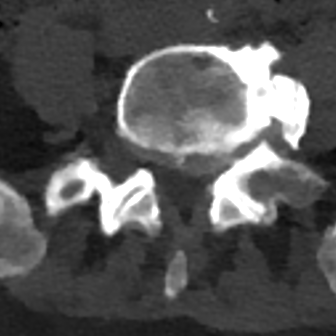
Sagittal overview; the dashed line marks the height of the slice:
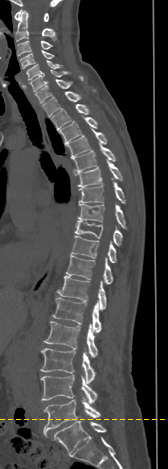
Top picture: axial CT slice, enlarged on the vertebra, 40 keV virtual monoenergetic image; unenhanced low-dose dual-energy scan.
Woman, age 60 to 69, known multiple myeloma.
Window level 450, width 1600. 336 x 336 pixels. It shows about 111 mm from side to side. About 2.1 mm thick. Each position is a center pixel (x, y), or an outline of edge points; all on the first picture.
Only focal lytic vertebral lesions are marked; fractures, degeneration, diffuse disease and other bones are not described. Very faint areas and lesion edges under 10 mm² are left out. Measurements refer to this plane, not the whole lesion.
The slice passes through L5.
Spine lesions on this image:
| Finding | Size | Location |
|---|---|---|
| focal osteolytic lesion | 7 x 4 mm | center (202, 63) |